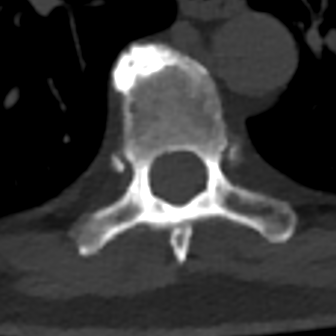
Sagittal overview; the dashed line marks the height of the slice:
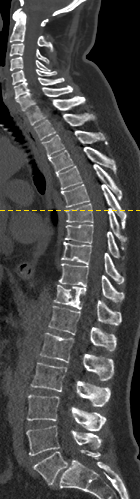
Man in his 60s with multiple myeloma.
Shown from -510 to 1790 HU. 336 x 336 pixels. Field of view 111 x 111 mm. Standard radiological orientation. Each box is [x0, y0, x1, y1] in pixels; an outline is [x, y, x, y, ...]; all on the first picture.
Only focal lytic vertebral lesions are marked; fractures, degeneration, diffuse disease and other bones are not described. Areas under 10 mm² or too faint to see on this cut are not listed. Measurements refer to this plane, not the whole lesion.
First image: transverse CT image centered on the spine, monoenergetic 40 keV image; low-dose, no contrast.
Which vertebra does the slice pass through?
Levels in the slice: T6 and T7.
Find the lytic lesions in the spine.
No lytic lesion is recorded on this cut.